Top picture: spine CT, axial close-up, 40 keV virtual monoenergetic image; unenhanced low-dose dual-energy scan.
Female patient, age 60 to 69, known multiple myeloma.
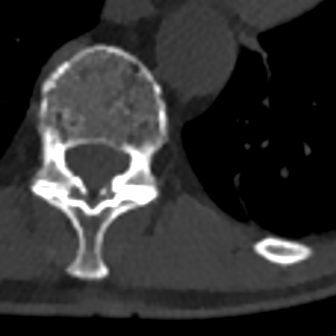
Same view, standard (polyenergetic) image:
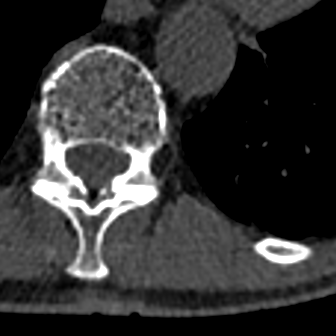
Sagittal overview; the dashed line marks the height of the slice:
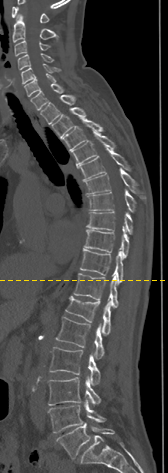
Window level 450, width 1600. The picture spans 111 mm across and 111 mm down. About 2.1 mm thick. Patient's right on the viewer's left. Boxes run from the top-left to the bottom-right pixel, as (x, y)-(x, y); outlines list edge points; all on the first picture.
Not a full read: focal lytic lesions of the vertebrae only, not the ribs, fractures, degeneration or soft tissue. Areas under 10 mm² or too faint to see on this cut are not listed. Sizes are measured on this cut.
Levels in the slice: T10 and T11.
The vertebra's cross-section is at (35, 44)-(167, 195).
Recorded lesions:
- Osteolytic lesion, 5 by 3 mm, at (80, 67)-(90, 80).
- Osteolytic lesion, 9 by 6 mm, at (121, 64)-(142, 90).